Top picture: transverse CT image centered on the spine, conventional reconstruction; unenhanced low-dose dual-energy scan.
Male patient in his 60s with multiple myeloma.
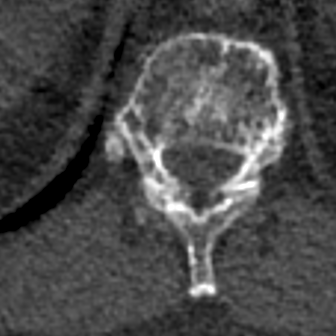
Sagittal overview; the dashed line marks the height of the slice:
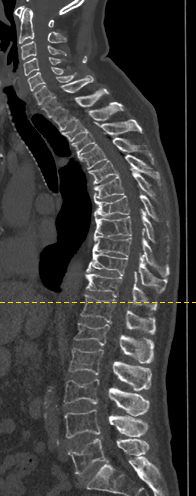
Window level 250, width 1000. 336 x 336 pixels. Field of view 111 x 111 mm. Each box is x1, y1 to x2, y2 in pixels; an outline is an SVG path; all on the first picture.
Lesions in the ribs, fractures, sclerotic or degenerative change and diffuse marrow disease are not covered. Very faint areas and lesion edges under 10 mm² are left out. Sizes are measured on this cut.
Levels in the slice: T11 and T12.
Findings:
Focal osteolytic lesion, 7 x 4 mm, at x1=126 y1=111 x2=139 y2=130. 12 x 7 mm focal osteolytic lesion, in 2 parts (size of the first), x1=141 y1=75 x2=167 y2=103 and x1=147 y1=113 x2=161 y2=138. 7 x 4 mm focal osteolytic lesion, at x1=175 y1=119 x2=187 y2=138. Focal osteolytic lesion, 19 x 10 mm, in 2 parts (size of the first), outline M234 51L246 52L245 68L257 71L267 70L264 80L267 90L265 99L261 100L258 95L249 97L252 83L249 80L242 81L240 74L230 72L225 58Z and x1=191 y1=42 x2=220 y2=65.
In all, four focal osteolytic lesions on this image. Largest: 19 x 10 mm.